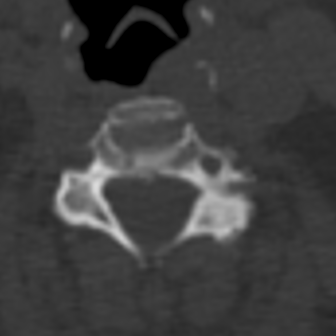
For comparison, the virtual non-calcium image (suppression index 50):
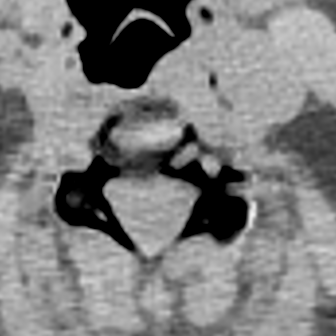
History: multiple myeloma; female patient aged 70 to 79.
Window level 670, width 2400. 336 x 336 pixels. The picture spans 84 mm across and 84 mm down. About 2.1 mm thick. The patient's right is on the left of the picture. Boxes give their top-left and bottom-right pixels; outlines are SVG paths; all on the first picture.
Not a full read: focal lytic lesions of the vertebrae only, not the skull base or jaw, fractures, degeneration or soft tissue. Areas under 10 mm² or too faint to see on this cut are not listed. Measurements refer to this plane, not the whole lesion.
Top picture: axial CT slice, enlarged on the vertebra, conventional image; non-contrast, dual-layer spectral CT.
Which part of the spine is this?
Region: cervical spine.
Levels in the slice: C3 and C4.
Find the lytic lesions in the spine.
No lytic lesion was outlined on this cut.